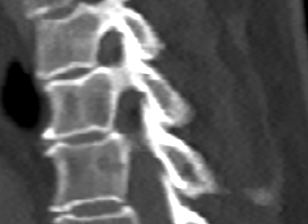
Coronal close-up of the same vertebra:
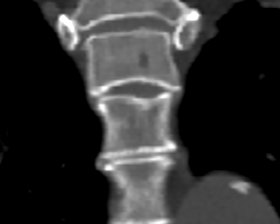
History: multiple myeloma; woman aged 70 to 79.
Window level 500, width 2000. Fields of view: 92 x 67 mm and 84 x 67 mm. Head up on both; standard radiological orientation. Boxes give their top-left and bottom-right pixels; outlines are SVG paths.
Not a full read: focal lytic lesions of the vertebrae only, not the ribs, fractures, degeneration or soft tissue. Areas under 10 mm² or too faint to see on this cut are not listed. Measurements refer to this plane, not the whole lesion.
Sagittal and coronal CT close-ups of one vertebra, monoenergetic 40 keV image; low-dose technique without contrast.
The pictures show the thoracic spine.
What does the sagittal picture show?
[{"label": "focal lytic lesion", "size": "0.6 x 0.4 cm", "location": "x1=63 y1=94 x2=76 y2=112"},
{"label": "focal lytic lesion", "size": "0.8 x 0.4 cm", "location": "x1=91 y1=98 x2=105 y2=123"}]
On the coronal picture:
[{"label": "focal lytic lesion", "size": "0.4 x 0.2 cm", "location": "x1=139 y1=53 x2=147 y2=67"}]